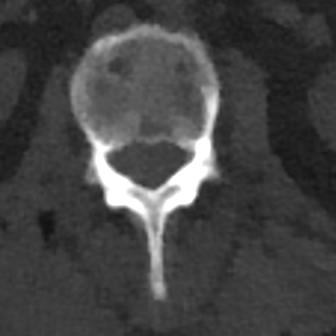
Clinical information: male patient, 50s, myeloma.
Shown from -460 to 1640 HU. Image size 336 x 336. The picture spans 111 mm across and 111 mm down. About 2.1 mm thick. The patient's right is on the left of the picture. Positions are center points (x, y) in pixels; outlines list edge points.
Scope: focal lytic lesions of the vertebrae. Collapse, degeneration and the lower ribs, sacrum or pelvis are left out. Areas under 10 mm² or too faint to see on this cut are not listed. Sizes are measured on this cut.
Transverse CT image centered on the spine, virtual monoenergetic reconstruction at 40 keV; unenhanced low-dose dual-energy scan.
Lumbar spine.
The slice passes through L2.
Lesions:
Osteolytic lesion, 7 x 5 mm, at center (119, 66).
In all, one osteolytic lesion on this image.